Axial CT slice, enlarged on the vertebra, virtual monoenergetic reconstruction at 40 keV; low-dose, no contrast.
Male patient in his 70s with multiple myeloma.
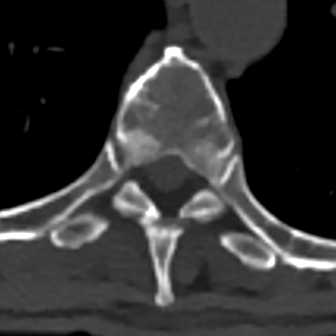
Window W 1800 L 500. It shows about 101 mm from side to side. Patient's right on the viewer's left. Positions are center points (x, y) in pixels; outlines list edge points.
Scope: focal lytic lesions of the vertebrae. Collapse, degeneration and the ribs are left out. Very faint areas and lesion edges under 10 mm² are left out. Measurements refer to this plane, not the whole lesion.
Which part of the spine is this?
Thoracic spine.
Levels in the slice: T5 and T6.
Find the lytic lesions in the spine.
No focal lytic lesion is marked on this image.